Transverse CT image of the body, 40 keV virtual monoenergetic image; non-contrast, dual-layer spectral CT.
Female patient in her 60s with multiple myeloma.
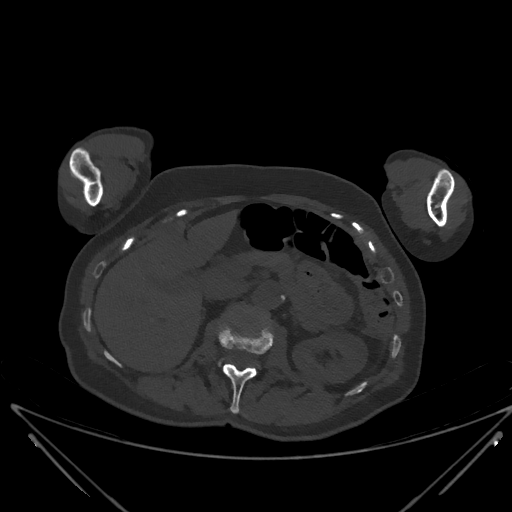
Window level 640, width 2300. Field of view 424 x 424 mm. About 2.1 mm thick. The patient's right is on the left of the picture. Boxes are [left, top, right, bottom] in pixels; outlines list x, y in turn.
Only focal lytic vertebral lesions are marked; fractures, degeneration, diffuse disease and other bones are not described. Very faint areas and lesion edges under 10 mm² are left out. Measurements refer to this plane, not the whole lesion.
Lumbar spine.
Level: L1.
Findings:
No focal lytic lesion is marked on this image.